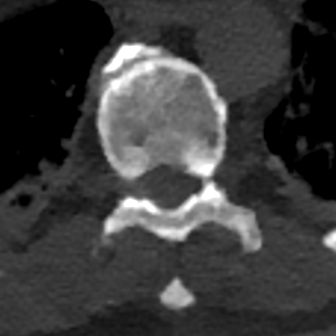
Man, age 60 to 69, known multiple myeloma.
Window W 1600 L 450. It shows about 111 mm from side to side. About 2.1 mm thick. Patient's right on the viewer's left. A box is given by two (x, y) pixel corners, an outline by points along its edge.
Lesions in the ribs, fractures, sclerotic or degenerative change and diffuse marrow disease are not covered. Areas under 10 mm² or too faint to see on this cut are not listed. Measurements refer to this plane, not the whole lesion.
Spine CT, axial close-up, 40 keV virtual monoenergetic image; low-dose technique without contrast.
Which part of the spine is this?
Thoracic spine.
Levels in the slice: T9 and T10.
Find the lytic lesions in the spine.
Focal lytic lesion, 7 mm, at (130, 129)-(148, 146).
Focal lytic lesion, 7 mm, at (202, 129)-(216, 146).